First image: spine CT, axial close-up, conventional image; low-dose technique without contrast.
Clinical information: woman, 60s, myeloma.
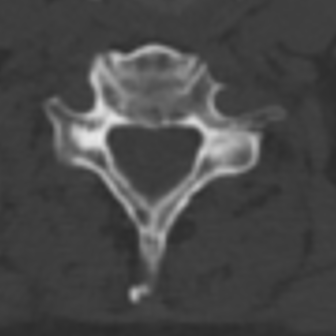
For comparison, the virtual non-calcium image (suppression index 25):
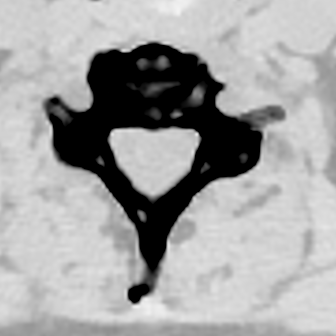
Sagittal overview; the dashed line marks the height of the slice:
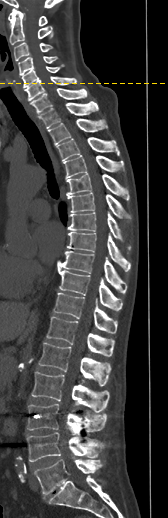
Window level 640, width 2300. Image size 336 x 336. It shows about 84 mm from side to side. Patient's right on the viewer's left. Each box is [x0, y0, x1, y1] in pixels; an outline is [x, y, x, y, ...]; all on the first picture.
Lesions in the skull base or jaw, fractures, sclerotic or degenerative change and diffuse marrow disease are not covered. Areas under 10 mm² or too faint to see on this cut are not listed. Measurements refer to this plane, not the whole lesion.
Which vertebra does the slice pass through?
Levels in the slice: C5 and C6.
The vertebra's cross-section is at [43, 57, 284, 299].
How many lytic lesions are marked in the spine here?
No lytic lesion was outlined on this cut.